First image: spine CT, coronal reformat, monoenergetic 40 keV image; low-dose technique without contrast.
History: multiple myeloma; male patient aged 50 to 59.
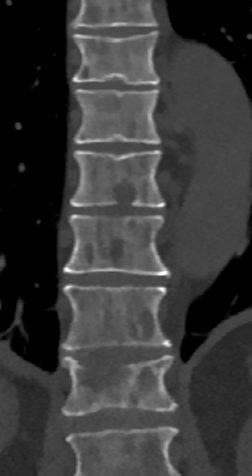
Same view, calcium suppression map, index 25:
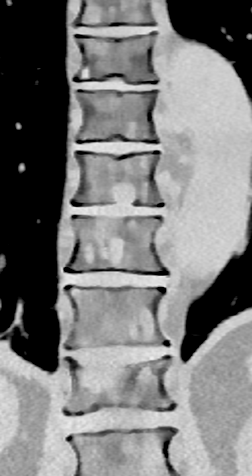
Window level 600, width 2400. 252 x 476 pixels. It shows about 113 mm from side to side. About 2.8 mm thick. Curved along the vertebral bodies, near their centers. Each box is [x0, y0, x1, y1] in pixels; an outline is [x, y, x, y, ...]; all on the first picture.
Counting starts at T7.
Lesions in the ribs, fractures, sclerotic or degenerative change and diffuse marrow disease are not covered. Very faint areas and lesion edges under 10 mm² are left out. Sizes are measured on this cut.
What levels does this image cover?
Levels shown: T7 to L2.
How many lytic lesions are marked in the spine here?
Eleven focal lytic lesions.
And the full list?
- 0.8 x 0.5 cm focal lytic lesion, at [86, 5, 97, 21].
- 0.5 x 0.2 cm focal lytic lesion, at [82, 67, 87, 78].
- 0.7 x 0.3 cm focal lytic lesion, at [129, 122, 136, 136].
- 1.2 x 1.1 cm focal lytic lesion, at [113, 179, 136, 204].
- 1.7 x 0.9 cm focal lytic lesion, in 2 parts (size of the first), outline [111, 230, 113, 230, 113, 236, 122, 240, 122, 257, 120, 259, 119, 267, 113, 266, 111, 259, 103, 258, 102, 256, 103, 253, 107, 254, 109, 251, 108, 248, 111, 245] and [84, 243, 93, 263].
- 1.0 x 0.3 cm focal lytic lesion, in 2 parts (size of the first), [143, 224, 150, 246] and [127, 220, 134, 229].
- 1.6 x 0.3 cm focal lytic lesion, at [104, 295, 111, 329].
- 1.5 x 0.7 cm focal lytic lesion, in 2 parts (size of the first), [139, 308, 153, 340] and [129, 320, 136, 338].
- 2.4 x 1.1 cm focal lytic lesion, in 2 parts (size of the first), [78, 367, 130, 392] and [135, 368, 153, 394].
- 1.1 x 0.8 cm focal lytic lesion, at [82, 446, 99, 469].
- Partly shown focal lytic lesion, at [144, 432, 167, 475].